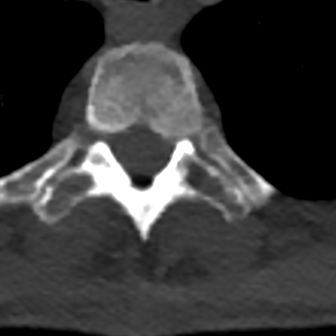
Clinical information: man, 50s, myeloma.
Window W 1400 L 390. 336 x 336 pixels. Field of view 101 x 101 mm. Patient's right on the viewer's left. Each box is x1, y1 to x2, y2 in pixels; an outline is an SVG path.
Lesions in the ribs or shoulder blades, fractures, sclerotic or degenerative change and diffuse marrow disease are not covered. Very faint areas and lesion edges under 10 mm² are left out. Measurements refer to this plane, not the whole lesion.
Transverse CT image centered on the spine, monoenergetic 40 keV image; non-contrast, dual-layer spectral CT.
The slice lies in the thoracic spine.
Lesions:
Focal osteolytic lesion, 5 by 3 mm, at x1=165 y1=66 x2=179 y2=77.
Focal osteolytic lesion, 11 by 6 mm, at x1=189 y1=164 x2=215 y2=193.